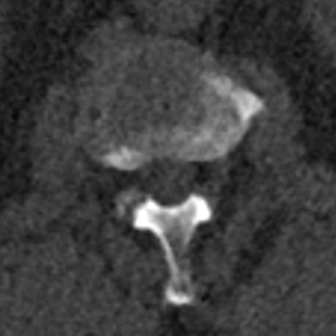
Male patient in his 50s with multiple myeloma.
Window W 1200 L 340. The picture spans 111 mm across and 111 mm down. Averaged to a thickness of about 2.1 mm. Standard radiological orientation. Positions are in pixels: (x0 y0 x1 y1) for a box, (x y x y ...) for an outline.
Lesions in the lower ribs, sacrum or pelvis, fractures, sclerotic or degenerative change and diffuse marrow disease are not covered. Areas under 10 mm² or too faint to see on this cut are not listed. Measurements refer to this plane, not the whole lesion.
Transverse CT image centered on the spine, conventional reconstruction; low-dose, no contrast.
Region: lumbar spine.
This is L1.
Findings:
No lytic lesion was outlined on this cut.